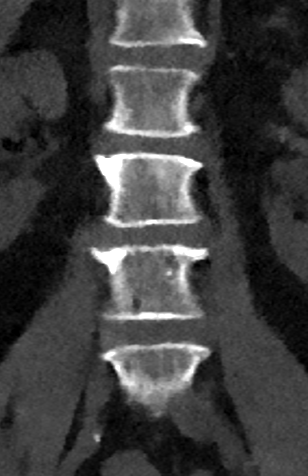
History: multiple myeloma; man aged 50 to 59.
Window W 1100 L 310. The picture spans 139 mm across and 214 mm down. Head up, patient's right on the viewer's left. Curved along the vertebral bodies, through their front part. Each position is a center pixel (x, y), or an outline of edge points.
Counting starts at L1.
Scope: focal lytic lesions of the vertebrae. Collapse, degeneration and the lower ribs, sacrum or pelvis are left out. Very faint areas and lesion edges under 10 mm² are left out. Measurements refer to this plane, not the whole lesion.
Coronal CT reformat of the spine, virtual monoenergetic reconstruction at 40 keV; low-dose technique without contrast.
Vertebrae in view: L1 to L5.
Lesions:
Focal lytic lesion, 10 mm, at center (149, 211). Focal lytic lesion, 5 mm, at center (136, 304). 10 mm focal lytic lesion, at center (171, 264).
Summary: three focal lytic lesions.